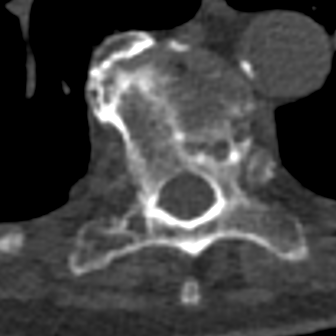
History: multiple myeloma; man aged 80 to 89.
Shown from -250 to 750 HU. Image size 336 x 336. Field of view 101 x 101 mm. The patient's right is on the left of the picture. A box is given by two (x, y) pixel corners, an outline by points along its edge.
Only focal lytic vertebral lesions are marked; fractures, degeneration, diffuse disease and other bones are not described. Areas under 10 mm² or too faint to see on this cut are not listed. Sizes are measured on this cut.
Transverse CT image centered on the spine, conventional image; low-dose, no contrast.
Thoracic spine.
The slice cuts parts of T8 and T9.
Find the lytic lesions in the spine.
11 by 6 mm lytic lesion, in 2 parts (size of the first), outline (220, 139) (226, 144) (226, 153) (222, 157) (203, 149) (196, 151) (192, 147) (192, 143) (195, 142) (213, 145) and (232, 120)-(244, 141).